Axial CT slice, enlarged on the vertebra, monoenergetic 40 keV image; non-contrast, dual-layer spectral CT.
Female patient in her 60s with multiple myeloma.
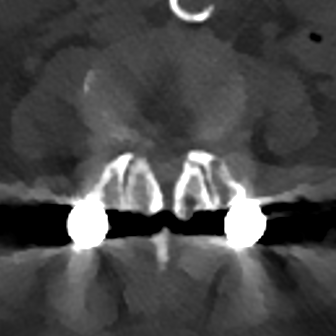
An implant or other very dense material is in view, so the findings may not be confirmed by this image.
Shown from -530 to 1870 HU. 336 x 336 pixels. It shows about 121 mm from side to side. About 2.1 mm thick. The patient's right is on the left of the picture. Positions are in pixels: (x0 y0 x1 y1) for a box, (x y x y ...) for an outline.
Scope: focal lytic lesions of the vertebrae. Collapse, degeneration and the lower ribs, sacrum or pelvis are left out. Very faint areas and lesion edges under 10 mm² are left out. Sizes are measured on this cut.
Lumbar spine.
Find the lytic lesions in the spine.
No lytic lesion is recorded on this cut.